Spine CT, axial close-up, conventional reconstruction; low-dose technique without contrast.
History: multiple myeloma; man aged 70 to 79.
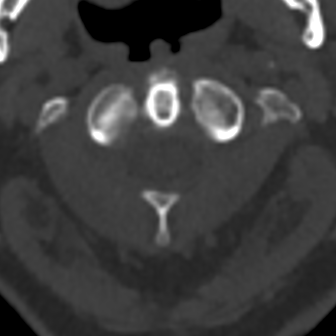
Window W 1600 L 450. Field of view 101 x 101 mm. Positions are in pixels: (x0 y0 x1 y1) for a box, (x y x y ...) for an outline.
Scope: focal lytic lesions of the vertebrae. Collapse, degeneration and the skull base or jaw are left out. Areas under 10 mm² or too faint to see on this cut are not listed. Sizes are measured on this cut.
Levels in the slice: C1 and C2.
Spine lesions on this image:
No focal lytic lesion is marked on this image.